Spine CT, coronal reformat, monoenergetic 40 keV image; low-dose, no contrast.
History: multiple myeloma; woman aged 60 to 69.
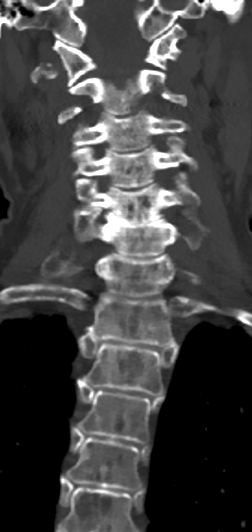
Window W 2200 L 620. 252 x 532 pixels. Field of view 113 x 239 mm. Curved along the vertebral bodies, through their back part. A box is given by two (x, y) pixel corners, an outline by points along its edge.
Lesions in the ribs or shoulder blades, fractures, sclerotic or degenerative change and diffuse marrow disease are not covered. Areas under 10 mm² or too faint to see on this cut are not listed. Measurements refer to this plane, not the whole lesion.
Levels shown: C1 to T5.
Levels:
C1: (30, 24)-(186, 84)
C2: (58, 70)-(186, 122)
C3: (71, 111)-(188, 151)
C4: (73, 138)-(197, 187)
C5: (75, 176)-(199, 221)
C6: (73, 208)-(205, 256)
C7: (41, 253)-(199, 296)
T1: (91, 295)-(171, 346)
T2: (86, 343)-(163, 395)
T3: (80, 391)-(149, 442)
T4: (70, 438)-(138, 489)
T5: (64, 488)-(134, 531)
Lesions:
| Finding | Size | Location |
|---|---|---|
| focal osteolytic lesion | 13 mm | (117, 351)-(143, 378) |
| focal osteolytic lesion | 15 mm | (80, 495)-(110, 514) |